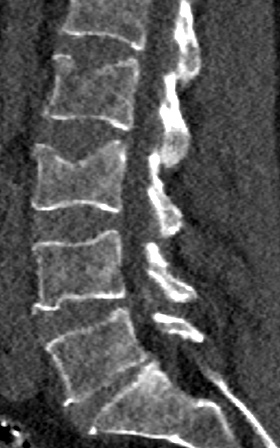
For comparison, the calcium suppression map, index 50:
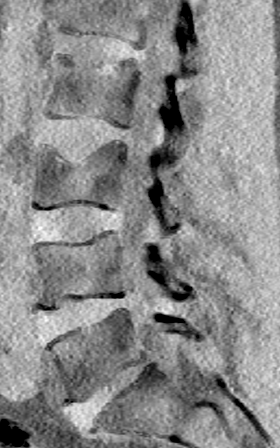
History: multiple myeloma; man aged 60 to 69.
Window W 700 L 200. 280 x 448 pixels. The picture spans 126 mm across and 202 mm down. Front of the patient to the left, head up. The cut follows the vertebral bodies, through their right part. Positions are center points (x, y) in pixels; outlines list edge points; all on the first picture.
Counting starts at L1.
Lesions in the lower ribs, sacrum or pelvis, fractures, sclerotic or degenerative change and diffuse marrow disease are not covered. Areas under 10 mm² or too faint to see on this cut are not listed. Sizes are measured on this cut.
Top picture: spine CT, sagittal reformat, conventional image; low-dose, no contrast.
Vertebrae in view: L1 to L5.
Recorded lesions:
10 x 6 mm focal lytic lesion, at center (130, 32).
14 x 6 mm focal lytic lesion, at center (77, 253).
8 x 3 mm focal lytic lesion, in 2 parts (size of the first), center (101, 330) and center (133, 351).